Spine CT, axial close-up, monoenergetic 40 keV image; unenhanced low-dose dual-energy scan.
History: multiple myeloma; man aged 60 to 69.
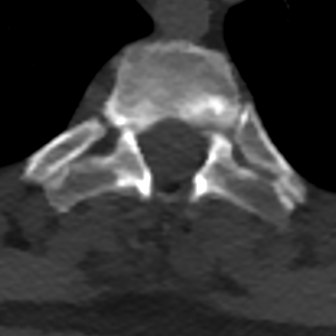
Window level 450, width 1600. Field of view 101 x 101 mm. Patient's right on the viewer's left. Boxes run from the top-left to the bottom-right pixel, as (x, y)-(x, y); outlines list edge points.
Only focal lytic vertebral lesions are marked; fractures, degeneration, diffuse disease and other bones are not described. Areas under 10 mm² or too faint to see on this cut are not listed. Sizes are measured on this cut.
Thoracic spine.
Findings:
No lytic lesion was outlined on this cut.